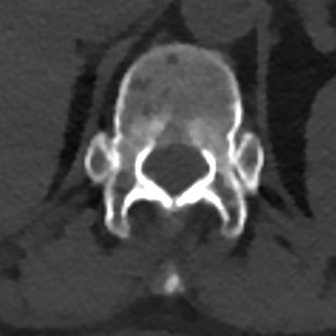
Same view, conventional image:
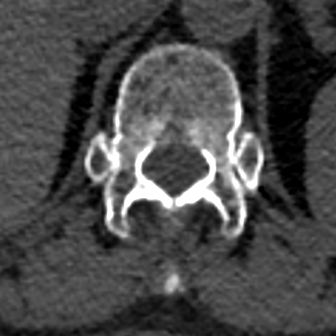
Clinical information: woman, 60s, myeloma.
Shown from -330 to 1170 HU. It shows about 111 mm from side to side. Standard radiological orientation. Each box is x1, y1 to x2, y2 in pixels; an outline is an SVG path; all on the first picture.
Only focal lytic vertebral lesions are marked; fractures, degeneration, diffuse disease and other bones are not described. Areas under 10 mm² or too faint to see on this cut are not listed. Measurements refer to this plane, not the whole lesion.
Top picture: transverse CT image centered on the spine, virtual monoenergetic reconstruction at 40 keV; non-contrast, dual-layer spectral CT.
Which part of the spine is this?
Region: thoracic spine.
The vertebra's cross-section is at x1=105 y1=44 x2=245 y2=236.
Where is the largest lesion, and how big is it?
- Focal lytic lesion, 7 by 4 mm, at x1=130 y1=79 x2=149 y2=91.